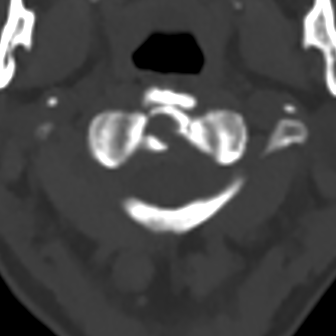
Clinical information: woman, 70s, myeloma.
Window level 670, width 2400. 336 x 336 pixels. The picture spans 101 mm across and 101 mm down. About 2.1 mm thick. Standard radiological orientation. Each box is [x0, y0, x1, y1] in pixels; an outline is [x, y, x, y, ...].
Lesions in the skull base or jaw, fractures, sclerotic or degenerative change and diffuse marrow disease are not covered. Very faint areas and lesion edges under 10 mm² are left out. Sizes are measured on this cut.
Transverse CT image centered on the spine, 40 keV virtual monoenergetic image; non-contrast, dual-layer spectral CT.
Levels in the slice: C1 and C2.
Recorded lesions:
Focal lytic lesion, 12 x 8 mm, at [145, 114, 183, 147].
Summary: one focal lytic lesion.